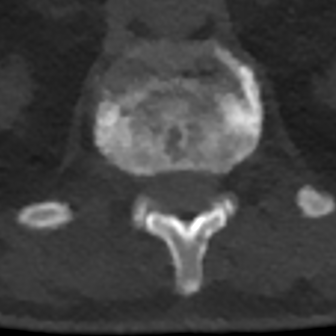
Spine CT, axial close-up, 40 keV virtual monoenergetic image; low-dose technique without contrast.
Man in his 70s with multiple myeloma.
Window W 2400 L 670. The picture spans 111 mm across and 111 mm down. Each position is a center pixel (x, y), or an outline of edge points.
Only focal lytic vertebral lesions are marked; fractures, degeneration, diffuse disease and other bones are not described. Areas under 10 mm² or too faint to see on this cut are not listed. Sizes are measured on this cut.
The slice lies in the thoracic and lumbar spine.
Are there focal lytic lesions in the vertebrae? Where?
No lytic lesion was outlined on this cut.